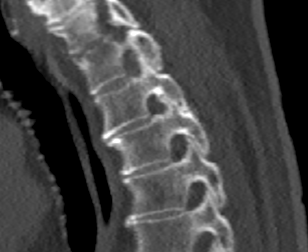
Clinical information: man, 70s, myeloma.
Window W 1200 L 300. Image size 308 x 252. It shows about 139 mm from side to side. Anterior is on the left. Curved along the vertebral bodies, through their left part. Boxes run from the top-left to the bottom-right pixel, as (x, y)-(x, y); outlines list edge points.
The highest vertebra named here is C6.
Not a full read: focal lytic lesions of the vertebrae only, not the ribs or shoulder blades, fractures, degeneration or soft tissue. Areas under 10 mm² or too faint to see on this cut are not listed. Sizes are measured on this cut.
Sagittal CT reformat of the spine, virtual monoenergetic reconstruction at 80 keV; low-dose technique without contrast.
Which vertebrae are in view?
The image shows C6 to T5.
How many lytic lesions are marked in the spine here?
Two lytic lesions.
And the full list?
Lytic lesion, 12 by 8 mm, at (86, 45)-(109, 65).
Lytic lesion, 11 by 5 mm, at (153, 183)-(164, 205).